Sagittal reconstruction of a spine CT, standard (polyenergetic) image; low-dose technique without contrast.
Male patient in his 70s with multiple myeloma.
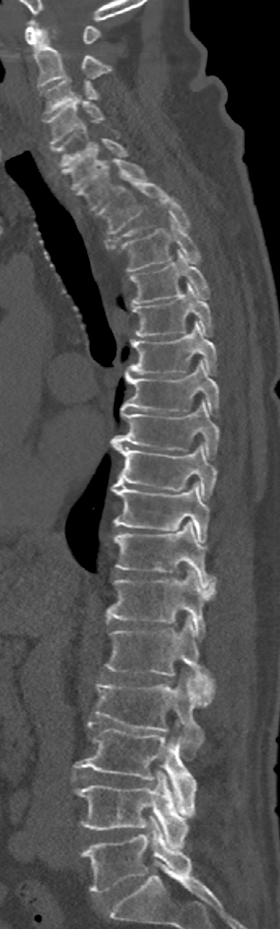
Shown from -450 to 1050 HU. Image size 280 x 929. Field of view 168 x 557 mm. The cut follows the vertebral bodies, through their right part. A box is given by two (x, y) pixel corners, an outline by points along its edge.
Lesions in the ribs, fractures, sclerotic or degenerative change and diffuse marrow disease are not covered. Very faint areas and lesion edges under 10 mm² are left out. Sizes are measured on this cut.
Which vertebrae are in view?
Vertebrae in view: C1 to L5.
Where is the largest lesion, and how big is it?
Lytic lesion, 20 mm, at (104, 758)-(136, 770).
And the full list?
Lytic lesion, 15 mm, at (66, 134)-(86, 153).
Lytic lesion, 14 mm, at (157, 309)-(169, 330).
Lytic lesion, 13 mm, at (131, 499)-(151, 509).
Lytic lesion, 7 mm, at (185, 594)-(195, 598).
Lytic lesion, 20 mm, at (104, 758)-(136, 770).